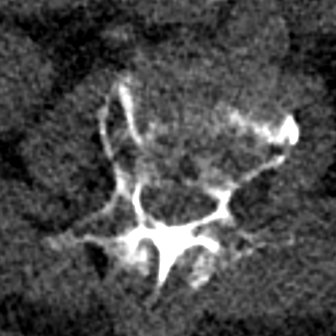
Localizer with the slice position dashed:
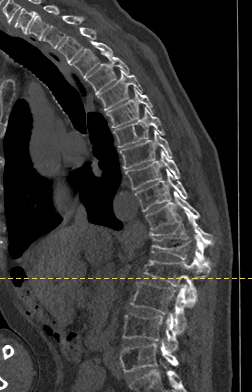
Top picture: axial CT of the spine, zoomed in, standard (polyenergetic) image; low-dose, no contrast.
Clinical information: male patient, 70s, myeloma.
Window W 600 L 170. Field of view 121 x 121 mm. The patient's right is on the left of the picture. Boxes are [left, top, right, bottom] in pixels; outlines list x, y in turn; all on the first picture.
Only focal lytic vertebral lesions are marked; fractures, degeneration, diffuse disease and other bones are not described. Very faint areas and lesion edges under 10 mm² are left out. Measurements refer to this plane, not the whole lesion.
Levels in the slice: L1 and L2.
L2 lies at [50, 77, 297, 285].
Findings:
12 mm lytic lesion, at [106, 99, 124, 132]. Lytic lesion, 12 mm, at [114, 139, 134, 171]. 8 mm lytic lesion, at [179, 159, 197, 179]. 14 mm lytic lesion, outline [218, 137, 223, 142, 229, 142, 230, 149, 237, 156, 240, 165, 239, 171, 229, 161, 223, 168, 218, 166, 225, 151].
In all, four lytic lesions on this image. Largest: 14 mm.